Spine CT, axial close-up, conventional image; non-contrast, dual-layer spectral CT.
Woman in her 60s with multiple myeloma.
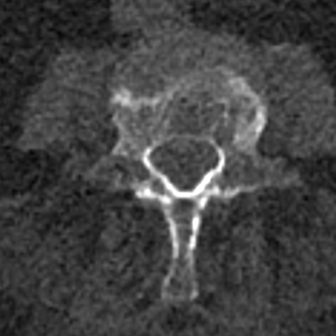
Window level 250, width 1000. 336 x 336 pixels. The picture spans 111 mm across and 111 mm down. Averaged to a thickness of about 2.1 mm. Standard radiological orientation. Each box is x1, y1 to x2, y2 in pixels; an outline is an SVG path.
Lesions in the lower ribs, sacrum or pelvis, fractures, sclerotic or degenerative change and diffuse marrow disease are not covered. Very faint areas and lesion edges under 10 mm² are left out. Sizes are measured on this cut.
Region: lumbar spine.
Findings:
- Focal lytic lesion, 6 mm, at x1=138 y1=106 x2=152 y2=122.
- Focal lytic lesion, 19 mm, outline M181 97L191 103H196L199 107L204 100L209 106H222L223 110L216 114L208 128L196 134L186 132L181 134L170 127L175 113L171 103Z; about 50 HU inside.
- Focal lytic lesion, 6 mm, at x1=170 y1=278 x2=188 y2=291.